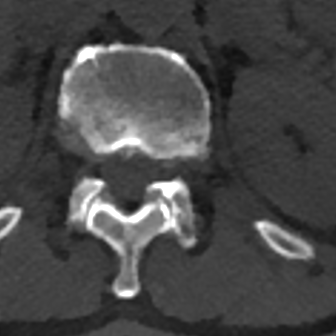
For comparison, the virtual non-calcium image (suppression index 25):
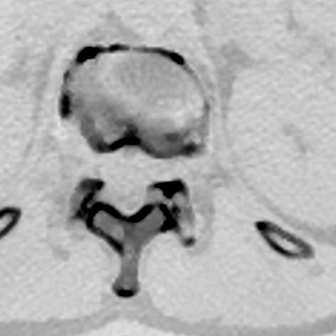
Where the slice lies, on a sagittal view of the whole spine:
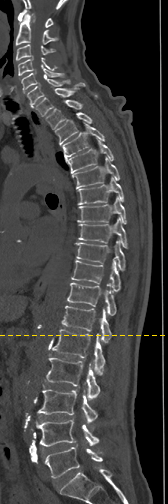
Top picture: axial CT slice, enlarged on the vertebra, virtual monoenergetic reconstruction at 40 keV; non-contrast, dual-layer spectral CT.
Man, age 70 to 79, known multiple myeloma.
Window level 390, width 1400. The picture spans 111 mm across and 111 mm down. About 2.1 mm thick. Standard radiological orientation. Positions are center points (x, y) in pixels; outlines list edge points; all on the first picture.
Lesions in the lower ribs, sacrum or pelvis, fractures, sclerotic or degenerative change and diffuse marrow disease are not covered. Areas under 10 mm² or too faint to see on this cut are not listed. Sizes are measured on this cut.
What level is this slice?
Levels in the slice: T12 and L1.
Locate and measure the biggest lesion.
No focal lytic lesion is marked on this image.